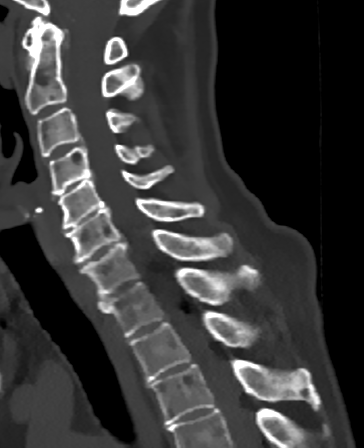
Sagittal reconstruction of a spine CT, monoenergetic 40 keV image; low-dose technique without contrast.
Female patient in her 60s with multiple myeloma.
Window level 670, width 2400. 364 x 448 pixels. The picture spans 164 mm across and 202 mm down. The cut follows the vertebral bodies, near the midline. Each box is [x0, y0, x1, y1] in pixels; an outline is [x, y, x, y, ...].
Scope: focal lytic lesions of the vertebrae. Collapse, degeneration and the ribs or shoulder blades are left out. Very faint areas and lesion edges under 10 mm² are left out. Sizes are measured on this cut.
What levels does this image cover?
Vertebrae in view: C1 to T4.
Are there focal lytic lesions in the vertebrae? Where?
8 mm focal osteolytic lesion, at [35, 69, 47, 85].
6 mm focal osteolytic lesion, at [71, 152, 80, 164].
6 mm focal osteolytic lesion, at [81, 230, 88, 241].
5 mm focal osteolytic lesion, at [102, 227, 111, 236].
8 mm focal osteolytic lesion, at [100, 259, 113, 275].
5 mm focal osteolytic lesion, at [183, 375, 192, 384].